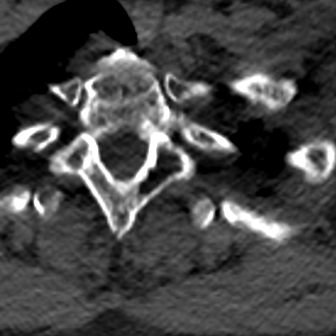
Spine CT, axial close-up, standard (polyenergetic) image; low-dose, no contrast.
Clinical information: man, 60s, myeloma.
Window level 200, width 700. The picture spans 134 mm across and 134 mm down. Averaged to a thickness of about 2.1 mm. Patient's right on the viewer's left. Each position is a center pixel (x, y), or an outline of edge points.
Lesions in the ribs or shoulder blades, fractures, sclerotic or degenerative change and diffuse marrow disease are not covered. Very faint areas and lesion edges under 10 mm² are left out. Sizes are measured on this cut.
The slice lies in the cervical and thoracic spine.
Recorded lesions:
Lytic lesion, 9 x 6 mm, in 2 parts (size of the first), center (106, 87) and center (124, 89). 7 x 4 mm lytic lesion, at center (123, 111). 21 x 10 mm lytic lesion, outline (159, 153) (174, 155) (177, 158) (177, 168) (147, 193) (140, 193) (139, 186) (147, 179) (149, 173) (156, 168).
Total: three lytic lesions. The largest measures 21 x 10 mm.